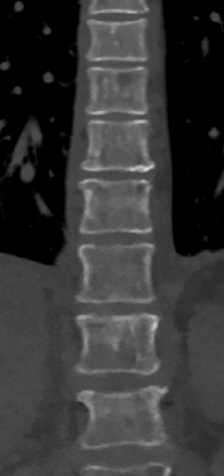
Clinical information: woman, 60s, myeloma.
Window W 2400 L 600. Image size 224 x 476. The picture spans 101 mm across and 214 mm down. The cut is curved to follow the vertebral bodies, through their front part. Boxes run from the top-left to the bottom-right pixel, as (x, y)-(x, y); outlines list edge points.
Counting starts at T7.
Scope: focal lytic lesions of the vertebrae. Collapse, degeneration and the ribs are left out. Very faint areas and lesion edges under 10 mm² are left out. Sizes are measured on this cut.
Coronal CT reformat of the spine, 40 keV virtual monoenergetic image; low-dose, no contrast.
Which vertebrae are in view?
Vertebrae in view: T7 to L3.
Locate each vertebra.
T7: (91, 0)-(146, 12); T8: (86, 20)-(146, 60); T9: (87, 67)-(147, 114); T10: (82, 121)-(153, 170); T11: (80, 179)-(150, 233); T12: (76, 243)-(153, 302); L1: (75, 314)-(159, 373); L2: (78, 387)-(166, 448); L3: (82, 462)-(170, 475)
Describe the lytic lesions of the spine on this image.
Lytic lesion, 0.8 x 0.6 cm, at (117, 73)-(133, 86).
Lytic lesion, 0.4 x 0.3 cm, at (136, 185)-(144, 191).
Lytic lesion, 0.8 x 0.4 cm, at (130, 287)-(146, 296).
Lytic lesion, 0.5 x 0.3 cm, at (132, 256)-(142, 263).
Lytic lesion, 0.8 x 0.2 cm, at (86, 324)-(103, 329).
Lytic lesion, 1.3 x 0.8 cm, at (118, 341)-(135, 367).
Lytic lesion, partly visible, seen as 2 separate areas, (145, 466)-(163, 475) and (116, 472)-(136, 475).